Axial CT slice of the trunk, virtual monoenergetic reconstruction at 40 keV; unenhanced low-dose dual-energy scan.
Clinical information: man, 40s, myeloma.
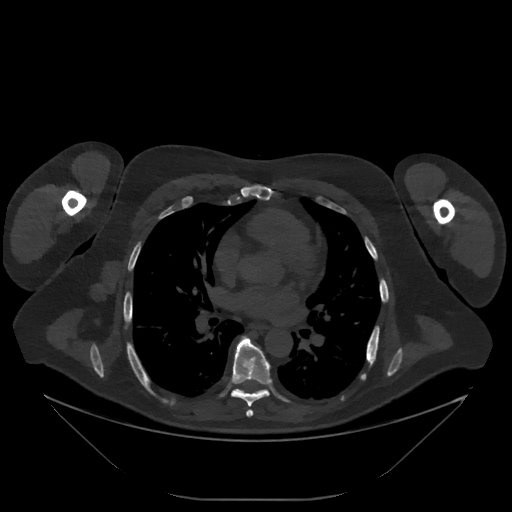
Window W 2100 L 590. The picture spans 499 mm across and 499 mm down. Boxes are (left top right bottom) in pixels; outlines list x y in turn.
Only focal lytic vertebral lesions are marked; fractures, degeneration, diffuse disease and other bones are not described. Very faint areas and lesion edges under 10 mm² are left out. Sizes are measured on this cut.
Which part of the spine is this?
Thoracic spine.
Vertebra: (231 339 269 405).
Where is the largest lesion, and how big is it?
No lytic lesion was outlined on this cut.